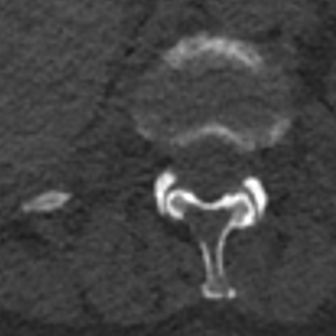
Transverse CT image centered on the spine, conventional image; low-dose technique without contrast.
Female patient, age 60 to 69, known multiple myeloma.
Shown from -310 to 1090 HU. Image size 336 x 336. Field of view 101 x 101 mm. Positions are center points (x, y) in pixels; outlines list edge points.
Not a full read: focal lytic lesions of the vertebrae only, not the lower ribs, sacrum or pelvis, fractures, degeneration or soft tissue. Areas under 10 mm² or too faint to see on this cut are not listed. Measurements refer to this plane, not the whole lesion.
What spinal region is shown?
The slice lies in the thoracic and lumbar spine.
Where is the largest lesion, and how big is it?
Focal lytic lesion, 13 x 11 mm, at center (207, 228); attenuation near 30 HU.